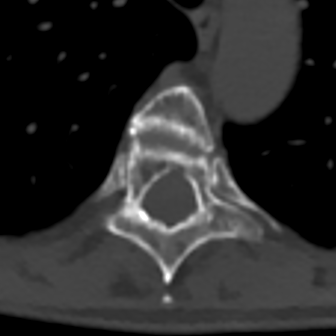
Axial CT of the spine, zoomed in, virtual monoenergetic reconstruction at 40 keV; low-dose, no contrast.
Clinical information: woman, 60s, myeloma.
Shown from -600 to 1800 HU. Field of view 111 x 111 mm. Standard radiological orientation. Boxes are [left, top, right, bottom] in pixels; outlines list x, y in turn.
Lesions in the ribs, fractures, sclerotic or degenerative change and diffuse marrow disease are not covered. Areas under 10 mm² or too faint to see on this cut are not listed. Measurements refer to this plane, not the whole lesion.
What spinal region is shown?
Region: thoracic spine.
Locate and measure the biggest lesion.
Lytic lesion, 11 x 5 mm, at [151, 96, 183, 112].
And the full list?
- Lytic lesion, 11 x 5 mm, at [151, 96, 183, 112].
- Lytic lesion, 5 x 3 mm, at [142, 165, 150, 180].